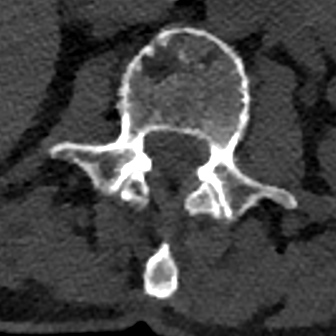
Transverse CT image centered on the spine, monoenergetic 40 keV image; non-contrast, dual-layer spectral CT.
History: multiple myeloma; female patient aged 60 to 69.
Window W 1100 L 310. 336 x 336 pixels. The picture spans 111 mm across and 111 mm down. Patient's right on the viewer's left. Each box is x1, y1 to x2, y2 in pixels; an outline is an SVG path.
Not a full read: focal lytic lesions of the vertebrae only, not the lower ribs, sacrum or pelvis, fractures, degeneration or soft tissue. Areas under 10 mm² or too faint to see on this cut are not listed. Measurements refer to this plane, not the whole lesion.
Region: lumbar spine.
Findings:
13 mm lytic lesion, at x1=144 y1=46 x2=181 y2=82. Lytic lesion, 8 mm, at x1=200 y1=44 x2=221 y2=66.
In all, two lytic lesions on this image. Largest: 13 mm.